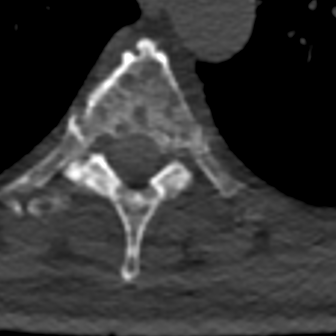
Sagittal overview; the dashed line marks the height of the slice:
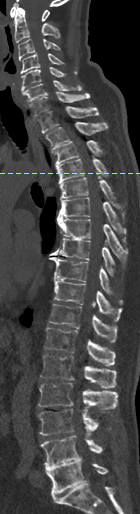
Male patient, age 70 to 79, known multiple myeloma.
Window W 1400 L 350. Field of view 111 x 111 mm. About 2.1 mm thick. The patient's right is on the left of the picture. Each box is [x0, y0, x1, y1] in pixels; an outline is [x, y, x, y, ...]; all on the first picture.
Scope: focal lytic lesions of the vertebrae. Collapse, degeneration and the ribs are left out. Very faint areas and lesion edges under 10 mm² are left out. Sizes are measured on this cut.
First image: spine CT, axial close-up, conventional reconstruction; low-dose, no contrast.
Levels in the slice: T4 and T5.
The vertebra's cross-section is at [70, 38, 198, 280].
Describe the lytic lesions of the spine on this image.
4 x 3 mm osteolytic lesion, at [98, 107, 106, 119].
5 x 5 mm osteolytic lesion, at [122, 74, 136, 89].
6 x 4 mm osteolytic lesion, at [134, 106, 145, 123].
8 x 5 mm osteolytic lesion, at [140, 62, 159, 79].
9 x 4 mm osteolytic lesion, at [163, 92, 177, 117].